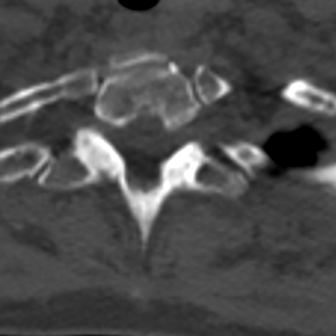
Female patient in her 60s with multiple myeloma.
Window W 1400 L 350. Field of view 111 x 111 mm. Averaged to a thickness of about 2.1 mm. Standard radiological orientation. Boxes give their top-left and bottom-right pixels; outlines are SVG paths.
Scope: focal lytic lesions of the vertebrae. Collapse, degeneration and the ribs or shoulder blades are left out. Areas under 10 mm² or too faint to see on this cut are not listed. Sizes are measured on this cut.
Axial CT of the spine, zoomed in, conventional image; low-dose technique without contrast.
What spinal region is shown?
Cervical and thoracic spine.
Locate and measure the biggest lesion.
Focal osteolytic lesion, 12 x 7 mm, at x1=154 y1=81 x2=188 y2=106; mean about 120 HU.
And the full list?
- Focal osteolytic lesion, 8 x 5 mm, at x1=116 y1=92 x2=132 y2=115.
- Focal osteolytic lesion, 12 x 7 mm, at x1=154 y1=81 x2=188 y2=106; mean about 120 HU.